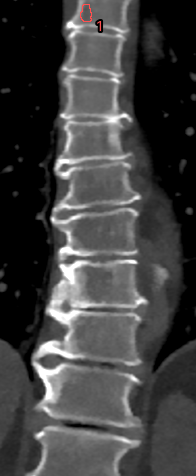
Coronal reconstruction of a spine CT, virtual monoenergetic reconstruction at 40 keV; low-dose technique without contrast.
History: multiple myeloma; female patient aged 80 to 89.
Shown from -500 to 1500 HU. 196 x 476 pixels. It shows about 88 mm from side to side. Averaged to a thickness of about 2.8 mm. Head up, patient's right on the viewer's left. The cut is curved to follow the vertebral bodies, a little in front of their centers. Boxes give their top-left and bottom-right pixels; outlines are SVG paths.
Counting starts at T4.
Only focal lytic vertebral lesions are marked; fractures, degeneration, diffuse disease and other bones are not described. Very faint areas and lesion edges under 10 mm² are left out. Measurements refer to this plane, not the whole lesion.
Vertebrae in view: T4 to L1.
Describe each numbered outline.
1. Focal lytic lesion, 7 by 4 mm, at x1=81 y1=5 x2=90 y2=20.